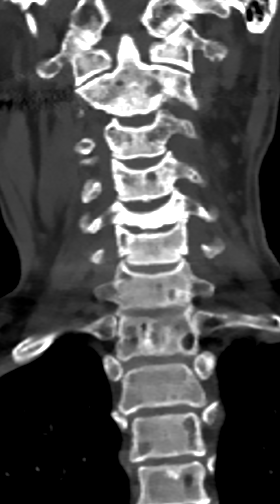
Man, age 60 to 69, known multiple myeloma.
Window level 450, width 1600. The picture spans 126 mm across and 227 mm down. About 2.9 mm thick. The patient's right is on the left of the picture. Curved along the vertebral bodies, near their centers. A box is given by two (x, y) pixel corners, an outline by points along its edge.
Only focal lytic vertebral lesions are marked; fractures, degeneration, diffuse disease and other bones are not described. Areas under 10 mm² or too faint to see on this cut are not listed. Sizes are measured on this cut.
Coronal CT reformat of the spine, virtual monoenergetic reconstruction at 40 keV; non-contrast, dual-layer spectral CT.
Vertebrae in view: C1 to T4.
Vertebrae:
C1: (36, 23)-(226, 84)
C2: (75, 37)-(196, 115)
C3: (75, 110)-(194, 159)
C4: (82, 152)-(202, 201)
C5: (83, 190)-(212, 233)
C6: (91, 222)-(222, 265)
C7: (96, 259)-(213, 309)
T1: (117, 306)-(198, 360)
T2: (119, 364)-(206, 413)
T3: (130, 413)-(205, 460)
T4: (138, 462)-(209, 503)
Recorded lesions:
- 0.5 x 0.4 cm focal lytic lesion, at (148, 81)-(159, 91).
- 1.1 x 0.5 cm focal lytic lesion, at (147, 127)-(167, 142).
- 0.4 x 0.4 cm focal lytic lesion, at (147, 172)-(155, 180).
- 0.7 x 0.4 cm focal lytic lesion, at (127, 327)-(136, 340).
- 0.7 x 0.5 cm focal lytic lesion, at (182, 333)-(194, 348).
- 0.6 x 0.5 cm focal lytic lesion, at (138, 443)-(150, 453).
- 1.1 x 0.5 cm focal lytic lesion, at (184, 417)-(195, 440).